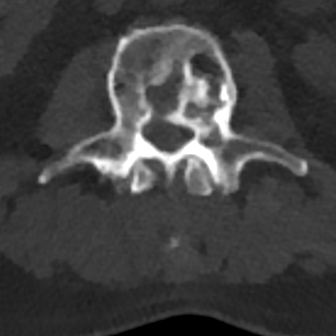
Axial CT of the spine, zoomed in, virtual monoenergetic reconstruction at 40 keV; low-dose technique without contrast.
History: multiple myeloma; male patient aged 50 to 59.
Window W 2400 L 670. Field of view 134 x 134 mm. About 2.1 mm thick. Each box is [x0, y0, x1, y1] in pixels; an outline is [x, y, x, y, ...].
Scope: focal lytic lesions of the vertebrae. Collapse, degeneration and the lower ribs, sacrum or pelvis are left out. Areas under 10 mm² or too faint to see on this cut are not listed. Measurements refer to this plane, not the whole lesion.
Lumbar spine.
Vertebra: [41, 25, 306, 192].
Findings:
Focal lytic lesion, 17 x 13 mm, seen as 4 separate areas, of which the first was measured, [146, 77, 179, 114], outline [195, 54, 205, 54, 218, 65, 220, 74, 213, 78, 213, 81, 218, 84, 217, 99, 209, 95, 212, 88, 209, 80, 214, 77, 212, 74, 204, 72, 200, 75, 194, 75, 192, 73, 190, 59], [204, 130, 221, 146] and [185, 103, 213, 116].
Focal lytic lesion, 14 x 8 mm, at [222, 142, 255, 162].